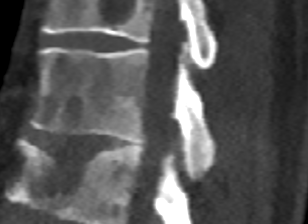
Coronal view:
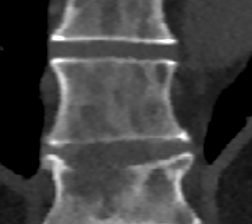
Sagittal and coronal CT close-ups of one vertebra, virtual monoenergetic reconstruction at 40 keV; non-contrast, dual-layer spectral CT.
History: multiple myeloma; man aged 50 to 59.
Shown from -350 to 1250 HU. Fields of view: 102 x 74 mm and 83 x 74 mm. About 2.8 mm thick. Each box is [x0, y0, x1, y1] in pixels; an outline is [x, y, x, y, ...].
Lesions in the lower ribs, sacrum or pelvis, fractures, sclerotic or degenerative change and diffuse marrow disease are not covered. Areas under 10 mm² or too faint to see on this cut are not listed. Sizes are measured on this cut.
The pictures show the thoracic and lumbar spine.
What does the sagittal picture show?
Partly shown lytic lesion, outline [101, 0, 135, 0, 133, 13, 122, 24, 111, 26, 101, 15]. Lytic lesion, 8 mm, at [67, 97, 81, 120]. 20 mm lytic lesion, outline [57, 164, 82, 164, 83, 174, 79, 187, 64, 194, 57, 192, 52, 197, 44, 193, 40, 197, 33, 195, 31, 183, 42, 182, 50, 175, 48, 167, 54, 169].
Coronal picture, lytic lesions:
Lytic lesion, partly shown, outline [106, 0, 116, 0, 116, 12, 119, 15, 118, 21, 117, 13, 113, 15, 112, 33, 103, 32, 103, 4]. Partly shown lytic lesion, at [137, 0, 147, 37]. Lytic lesion, 10 mm, outline [83, 105, 93, 106, 99, 117, 99, 120, 94, 122, 95, 131, 88, 128, 86, 121, 81, 118, 81, 106]. Lytic lesion, 8 mm, in 2 parts (size of the first), [131, 110, 142, 131] and [148, 102, 160, 114]. Lytic lesion, 6 mm, at [156, 64, 166, 82]. 24 mm lytic lesion, in 2 parts (size of the first), outline [112, 169, 135, 175, 135, 178, 132, 184, 123, 185, 119, 193, 113, 196, 113, 211, 105, 209, 108, 217, 104, 219, 100, 217, 100, 209, 103, 205, 101, 196, 89, 201, 86, 195, 67, 193, 69, 184, 64, 182, 65, 173, 108, 172] and outline [155, 169, 161, 171, 166, 181, 166, 196, 158, 195, 155, 200, 150, 201, 148, 197, 151, 188, 145, 181].
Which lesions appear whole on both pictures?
The lesion at [67, 97, 81, 120] (sagittal) is the one at [81, 105, 99, 131] (coronal): 5 mm front to back, 6 mm side to side, 9 mm tall.